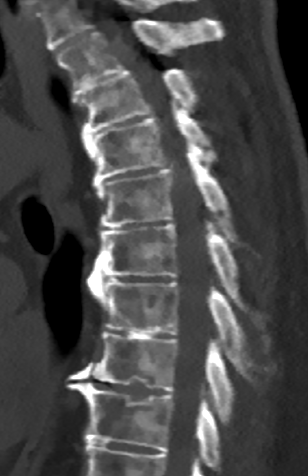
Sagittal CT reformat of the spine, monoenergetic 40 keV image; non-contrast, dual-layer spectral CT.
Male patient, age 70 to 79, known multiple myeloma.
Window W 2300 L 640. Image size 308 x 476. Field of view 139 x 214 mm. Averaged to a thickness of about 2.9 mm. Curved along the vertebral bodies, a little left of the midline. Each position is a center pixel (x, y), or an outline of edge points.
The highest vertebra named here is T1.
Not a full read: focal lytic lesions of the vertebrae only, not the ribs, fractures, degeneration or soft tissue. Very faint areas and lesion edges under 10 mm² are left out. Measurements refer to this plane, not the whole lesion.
The image shows T1 to T10.
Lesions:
Lytic lesion, 5 x 3 mm, at center (54, 9). Lytic lesion, 6 x 4 mm, at center (101, 116). Lytic lesion, 10 x 6 mm, at center (114, 141). 10 x 8 mm lytic lesion, at center (124, 211). Lytic lesion, 13 x 7 mm, at center (120, 256). Lytic lesion, 5 x 4 mm, at center (166, 262). 6 x 4 mm lytic lesion, at center (151, 301). 5 x 4 mm lytic lesion, at center (168, 299). Lytic lesion, 8 x 6 mm, at center (124, 350). 18 x 11 mm lytic lesion, at center (111, 416). 5 x 3 mm lytic lesion, at center (161, 418). Partly visible lytic lesion, at center (114, 466).
Summary: twelve lytic lesions.